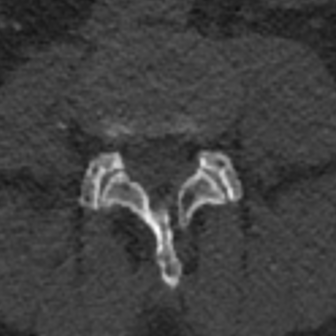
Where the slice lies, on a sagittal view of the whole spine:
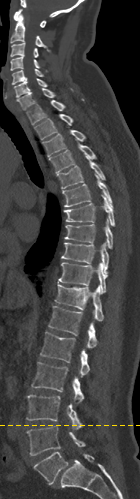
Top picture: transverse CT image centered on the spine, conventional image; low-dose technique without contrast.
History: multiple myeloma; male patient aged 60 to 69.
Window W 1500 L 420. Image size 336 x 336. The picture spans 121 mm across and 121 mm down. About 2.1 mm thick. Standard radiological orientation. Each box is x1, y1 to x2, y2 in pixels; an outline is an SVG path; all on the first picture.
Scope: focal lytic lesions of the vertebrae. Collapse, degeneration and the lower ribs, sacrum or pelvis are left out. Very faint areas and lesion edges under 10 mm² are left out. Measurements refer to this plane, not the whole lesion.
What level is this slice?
The slice cuts parts of L3 and L4.
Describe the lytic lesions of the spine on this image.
No lytic lesion was outlined on this cut.